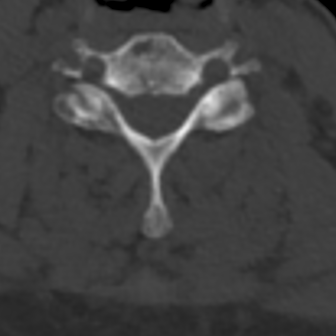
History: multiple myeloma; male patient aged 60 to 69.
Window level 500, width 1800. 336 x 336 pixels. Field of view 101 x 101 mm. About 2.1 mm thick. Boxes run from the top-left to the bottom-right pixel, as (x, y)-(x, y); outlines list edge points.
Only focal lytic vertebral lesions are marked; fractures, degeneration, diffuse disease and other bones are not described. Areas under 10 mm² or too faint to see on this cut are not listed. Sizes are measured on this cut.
Axial CT slice, enlarged on the vertebra, standard (polyenergetic) image; non-contrast, dual-layer spectral CT.
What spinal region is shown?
Cervical spine.
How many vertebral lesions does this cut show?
One focal osteolytic lesion.
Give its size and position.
Focal osteolytic lesion, 7 x 4 mm, at (132, 42)-(152, 54).